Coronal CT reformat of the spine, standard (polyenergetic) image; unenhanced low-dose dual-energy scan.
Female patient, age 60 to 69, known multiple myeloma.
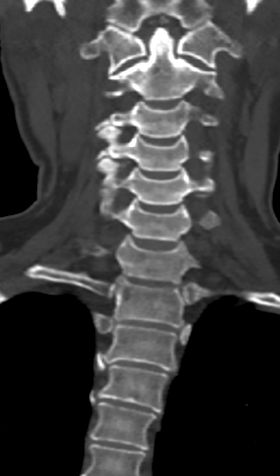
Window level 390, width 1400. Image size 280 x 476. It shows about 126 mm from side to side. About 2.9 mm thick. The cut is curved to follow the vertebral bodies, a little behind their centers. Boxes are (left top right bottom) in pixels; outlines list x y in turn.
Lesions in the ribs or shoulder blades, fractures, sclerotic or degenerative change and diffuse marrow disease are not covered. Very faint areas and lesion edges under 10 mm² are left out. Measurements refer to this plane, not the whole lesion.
Vertebrae in view: C1 to T5.
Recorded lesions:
No focal lytic lesion is marked on this image.